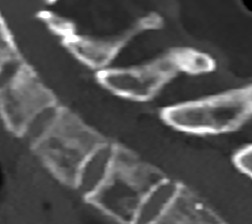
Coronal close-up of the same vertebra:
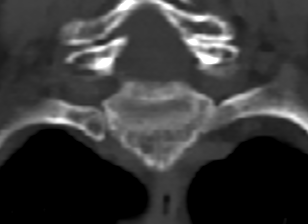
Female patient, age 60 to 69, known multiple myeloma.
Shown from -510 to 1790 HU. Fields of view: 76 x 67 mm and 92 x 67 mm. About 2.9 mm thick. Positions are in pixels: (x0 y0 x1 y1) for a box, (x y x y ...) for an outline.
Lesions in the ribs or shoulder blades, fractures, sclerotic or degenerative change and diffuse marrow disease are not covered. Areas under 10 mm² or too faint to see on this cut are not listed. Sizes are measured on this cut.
Sagittal and coronal CT close-ups of one vertebra, 40 keV virtual monoenergetic image; low-dose technique without contrast.
Region: cervical and thoracic spine.
Centered on T1. Neighbors in view: C6, C7, T2 and T3.
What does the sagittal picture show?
6 x 5 mm osteolytic lesion, at (4 101 19 120). Osteolytic lesion, 12 x 9 mm, at (102 179 136 219). 7 x 4 mm osteolytic lesion, at (177 199 197 212).
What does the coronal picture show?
6 x 4 mm osteolytic lesion, at (141 136 157 153).